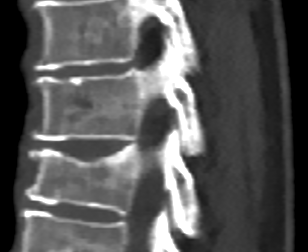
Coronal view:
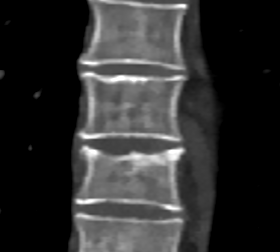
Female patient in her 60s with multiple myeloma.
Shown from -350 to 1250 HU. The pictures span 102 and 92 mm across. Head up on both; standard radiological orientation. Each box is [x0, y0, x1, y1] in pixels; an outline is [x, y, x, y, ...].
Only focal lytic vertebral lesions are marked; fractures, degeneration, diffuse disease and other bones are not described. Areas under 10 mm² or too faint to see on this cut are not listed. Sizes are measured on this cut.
Two enlarged CT reformats of a vertebra, sagittal then coronal, virtual monoenergetic reconstruction at 40 keV; unenhanced low-dose dual-energy scan.
Region: thoracic spine.
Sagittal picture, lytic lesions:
| Finding | Size | Location |
|---|---|---|
| focal lytic lesion | 7 x 5 mm | [73, 93, 92, 111] |
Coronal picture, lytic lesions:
| Label | Size on this cut | Position |
|---|---|---|
| focal lytic lesion | 5 x 3 mm | [127, 106, 140, 119] |
| focal lytic lesion | 6 x 3 mm | [162, 82, 173, 96] |
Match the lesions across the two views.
The lesion at [73, 93, 92, 111] (sagittal) is the one at [127, 106, 140, 119] (coronal): 6 mm front to back, 4 mm side to side, 6 mm tall.